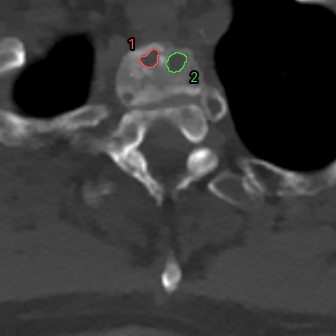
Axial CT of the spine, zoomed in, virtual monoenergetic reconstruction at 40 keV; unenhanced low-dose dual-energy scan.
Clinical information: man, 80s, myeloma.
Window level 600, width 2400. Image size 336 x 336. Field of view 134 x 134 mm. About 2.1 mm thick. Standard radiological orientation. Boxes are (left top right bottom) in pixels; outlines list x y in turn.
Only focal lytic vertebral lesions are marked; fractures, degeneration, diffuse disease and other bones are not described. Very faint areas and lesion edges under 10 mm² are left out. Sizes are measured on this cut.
Region: thoracic spine.
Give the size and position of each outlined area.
1. Focal osteolytic lesion, 8 x 6 mm, at (140 50 157 66).
2. Focal osteolytic lesion, 8 x 6 mm, at (167 53 185 71).